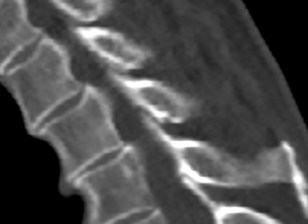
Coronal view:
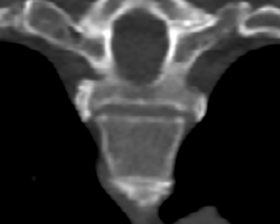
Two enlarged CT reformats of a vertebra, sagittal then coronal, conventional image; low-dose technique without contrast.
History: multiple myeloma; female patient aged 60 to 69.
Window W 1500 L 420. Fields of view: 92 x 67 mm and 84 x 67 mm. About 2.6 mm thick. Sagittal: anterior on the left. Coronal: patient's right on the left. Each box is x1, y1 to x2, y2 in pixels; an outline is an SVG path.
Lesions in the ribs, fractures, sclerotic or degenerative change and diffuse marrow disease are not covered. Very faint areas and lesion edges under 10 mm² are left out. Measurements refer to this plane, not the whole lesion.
Thoracic spine.
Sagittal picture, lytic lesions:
No focal lytic lesion is marked on this image.
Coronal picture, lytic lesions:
No lytic lesion is recorded on this cut.